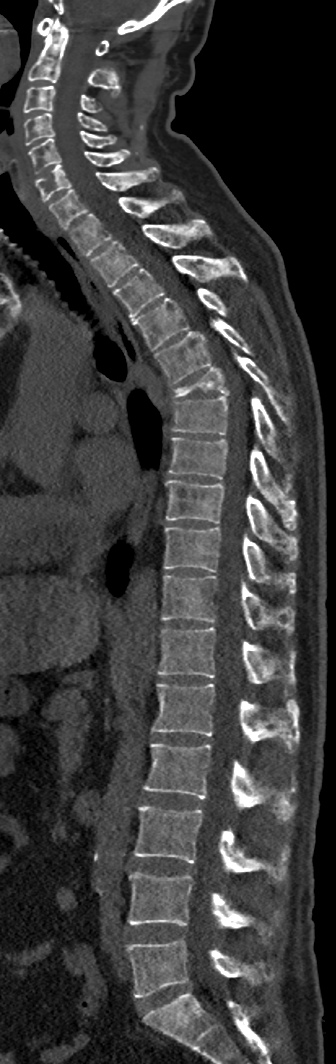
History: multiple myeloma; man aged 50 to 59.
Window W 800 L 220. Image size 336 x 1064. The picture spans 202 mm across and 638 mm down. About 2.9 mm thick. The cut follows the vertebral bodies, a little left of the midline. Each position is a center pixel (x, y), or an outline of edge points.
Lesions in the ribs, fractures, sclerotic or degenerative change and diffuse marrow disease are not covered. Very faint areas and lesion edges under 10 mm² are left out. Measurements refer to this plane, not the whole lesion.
Spine CT, sagittal reformat, conventional reconstruction; non-contrast, dual-layer spectral CT.
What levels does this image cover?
Levels shown: C1 to L5.
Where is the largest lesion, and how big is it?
Focal osteolytic lesion, 17 x 7 mm, at center (42, 157); mean about 50 HU.
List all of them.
- Focal osteolytic lesion, 12 x 5 mm, at center (33, 98).
- Focal osteolytic lesion, 12 x 5 mm, at center (32, 128).
- Focal osteolytic lesion, 17 x 7 mm, at center (42, 157); mean about 50 HU.
- Focal osteolytic lesion, 11 x 9 mm, at center (47, 182); mean about 70 HU.
- Focal osteolytic lesion, 6 x 4 mm, at center (63, 214).
- Focal osteolytic lesion, 9 x 6 mm, at center (126, 292); mean about 90 HU.
- Focal osteolytic lesion, 5 x 4 mm, at center (142, 277).
- Focal osteolytic lesion, 12 x 6 mm, at center (154, 335); mean about 80 HU.
- Focal osteolytic lesion, 6 x 5 mm, at center (169, 306).
- Focal osteolytic lesion, 8 x 5 mm, at center (181, 354).
- Focal osteolytic lesion, 6 x 4 mm, at center (192, 342).
- Focal osteolytic lesion, 7 x 6 mm, at center (181, 492).
- Focal osteolytic lesion, 7 x 5 mm, at center (182, 507).
- Focal osteolytic lesion, 6 x 3 mm, at center (193, 493).
- Focal osteolytic lesion, 8 x 6 mm, at center (175, 548).
- Focal osteolytic lesion, 12 x 10 mm, at center (174, 596); mean about 100 HU.
- Focal osteolytic lesion, 5 x 3 mm, at center (178, 910).